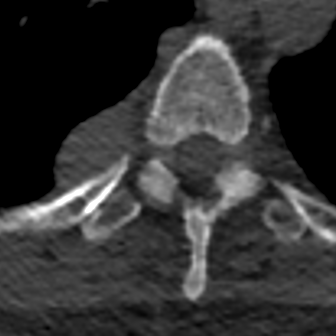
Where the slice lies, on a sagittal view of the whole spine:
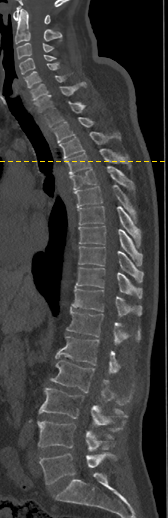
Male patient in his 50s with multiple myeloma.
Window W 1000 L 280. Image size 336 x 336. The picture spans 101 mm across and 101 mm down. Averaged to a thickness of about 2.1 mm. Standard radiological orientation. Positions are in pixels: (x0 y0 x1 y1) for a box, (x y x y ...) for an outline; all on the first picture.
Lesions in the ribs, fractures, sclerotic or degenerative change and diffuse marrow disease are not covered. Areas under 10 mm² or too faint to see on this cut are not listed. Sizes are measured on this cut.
First image: transverse CT image centered on the spine, conventional reconstruction; low-dose technique without contrast.
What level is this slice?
The slice cuts parts of T4 and T5.
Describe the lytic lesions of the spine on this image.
No lytic lesion was outlined on this cut.